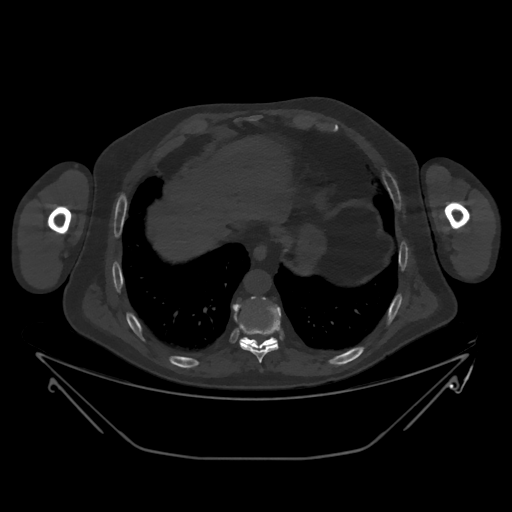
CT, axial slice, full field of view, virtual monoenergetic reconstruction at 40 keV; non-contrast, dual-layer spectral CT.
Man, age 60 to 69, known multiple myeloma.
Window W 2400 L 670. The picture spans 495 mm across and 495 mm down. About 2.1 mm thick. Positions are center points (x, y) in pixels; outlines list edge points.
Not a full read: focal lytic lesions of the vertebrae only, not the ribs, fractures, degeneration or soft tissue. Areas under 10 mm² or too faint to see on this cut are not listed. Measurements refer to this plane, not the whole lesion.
Region: thoracic spine.
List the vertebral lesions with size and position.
No lytic lesion was outlined on this cut.